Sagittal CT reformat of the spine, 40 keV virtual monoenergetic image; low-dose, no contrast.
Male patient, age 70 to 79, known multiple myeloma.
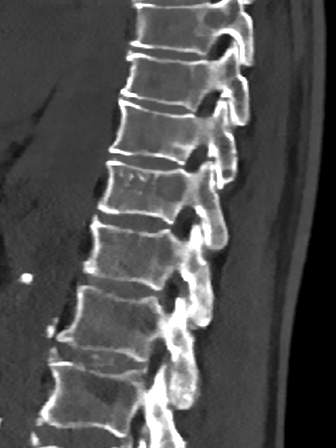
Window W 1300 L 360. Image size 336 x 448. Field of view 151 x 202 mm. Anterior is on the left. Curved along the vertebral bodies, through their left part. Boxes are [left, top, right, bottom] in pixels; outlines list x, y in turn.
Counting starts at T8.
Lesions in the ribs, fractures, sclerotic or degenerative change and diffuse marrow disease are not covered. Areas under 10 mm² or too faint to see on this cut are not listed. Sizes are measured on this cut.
Vertebrae in view: T8 to L2.
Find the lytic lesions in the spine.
7 by 5 mm osteolytic lesion, at [207, 13, 222, 23].